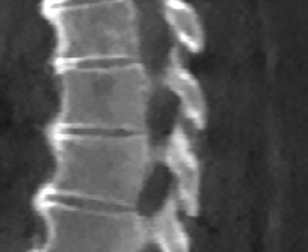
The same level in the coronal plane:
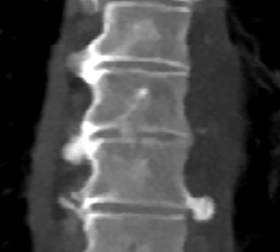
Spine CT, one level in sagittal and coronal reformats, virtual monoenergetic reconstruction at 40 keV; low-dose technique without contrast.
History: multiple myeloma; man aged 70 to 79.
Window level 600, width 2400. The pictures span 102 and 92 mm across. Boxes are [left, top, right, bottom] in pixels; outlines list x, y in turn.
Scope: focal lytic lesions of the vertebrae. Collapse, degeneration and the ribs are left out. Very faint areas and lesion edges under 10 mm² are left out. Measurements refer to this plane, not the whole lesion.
Region: thoracic spine.
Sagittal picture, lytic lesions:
Osteolytic lesion, 10 mm, at [92, 78, 112, 106].
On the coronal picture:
11 mm osteolytic lesion, at [150, 81, 176, 111].
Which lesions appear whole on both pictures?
The lesion at [92, 78, 112, 106] (sagittal) is the one at [150, 81, 176, 111] (coronal): 7 mm front to back, 9 mm side to side, 10 mm tall.